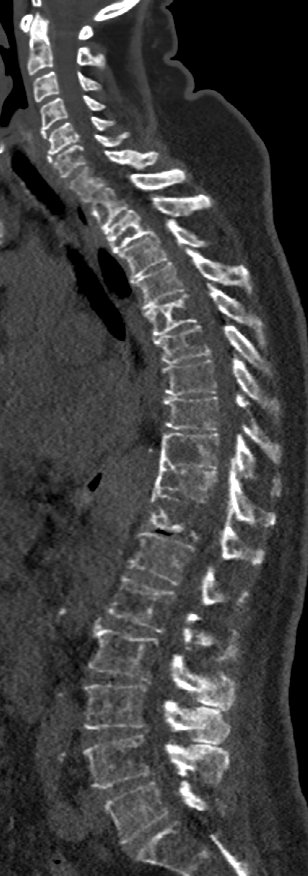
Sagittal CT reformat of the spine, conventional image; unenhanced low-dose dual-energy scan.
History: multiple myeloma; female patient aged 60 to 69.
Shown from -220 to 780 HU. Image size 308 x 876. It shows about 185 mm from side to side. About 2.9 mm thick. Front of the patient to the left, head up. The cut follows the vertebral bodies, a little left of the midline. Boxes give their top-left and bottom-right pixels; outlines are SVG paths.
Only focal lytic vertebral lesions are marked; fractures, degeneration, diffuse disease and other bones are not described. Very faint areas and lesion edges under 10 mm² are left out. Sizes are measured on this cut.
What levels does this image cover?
Vertebrae in view: C1 to L5.
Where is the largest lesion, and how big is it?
Focal lytic lesion, 34 x 16 mm, outline M123 588L132 594L138 593L142 596H147L152 601L163 602L167 605L169 607V614L165 626L156 627L149 624V621L154 614V609L151 605L138 612H134L130 609L126 604V598L121 593Z; attenuation near 30 HU.
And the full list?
Focal lytic lesion, 7 x 4 mm, at x1=71 y1=149 x2=80 y2=159.
Focal lytic lesion, 12 x 6 mm, at x1=97 y1=203 x2=107 y2=222; attenuation near 80 HU.
Focal lytic lesion, 14 x 5 mm, at x1=116 y1=229 x2=134 y2=245; attenuation near 80 HU.
Focal lytic lesion, 12 x 6 mm, at x1=134 y1=252 x2=144 y2=270; attenuation near 100 HU.
Focal lytic lesion, 16 x 11 mm, seen as 2 separate areas, of which the first was measured, x1=172 y1=299 x2=193 y2=319 and x1=157 y1=313 x2=165 y2=330; attenuation near 40 HU.
Focal lytic lesion, 6 x 5 mm, at x1=168 y1=338 x2=175 y2=348.
Focal lytic lesion, 13 x 9 mm, at x1=186 y1=332 x2=206 y2=347; attenuation near 50 HU.
Focal lytic lesion, 9 x 3 mm, at x1=175 y1=370 x2=180 y2=384.
Focal lytic lesion, 22 x 15 mm, seen as 2 separate areas, of which the first was measured, x1=167 y1=437 x2=200 y2=462 and x1=209 y1=440 x2=214 y2=452; attenuation near 40 HU.
Focal lytic lesion, 11 x 9 mm, at x1=161 y1=472 x2=178 y2=487; attenuation near 50 HU.
Focal lytic lesion, 4 x 3 mm, at x1=255 y1=512 x2=261 y2=517.
Focal lytic lesion, 29 x 15 mm, outline M159 498L192 505L195 509L193 513V522L195 527L193 529H189L183 522L172 524L164 509L161 508L159 512H157L154 509V503Z; attenuation near 50 HU.
Focal lytic lesion, 34 x 16 mm, outline M123 588L132 594L138 593L142 596H147L152 601L163 602L167 605L169 607V614L165 626L156 627L149 624V621L154 614V609L151 605L138 612H134L130 609L126 604V598L121 593Z; attenuation near 30 HU.
Focal lytic lesion, 18 x 11 mm, seen as 2 separate areas, of which the first was measured, x1=110 y1=641 x2=139 y2=658 and x1=141 y1=644 x2=154 y2=668; attenuation near 40 HU.
Focal lytic lesion, 12 x 6 mm, seen as 2 separate areas, of which the first was measured, x1=110 y1=689 x2=120 y2=708 and x1=93 y1=697 x2=104 y2=710; attenuation near 50 HU.
Focal lytic lesion, 23 x 16 mm, at x1=108 y1=744 x2=141 y2=772; attenuation near 30 HU.